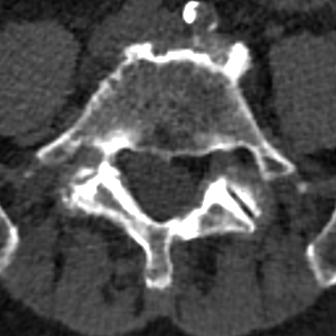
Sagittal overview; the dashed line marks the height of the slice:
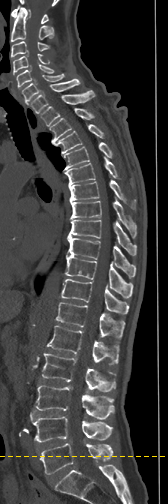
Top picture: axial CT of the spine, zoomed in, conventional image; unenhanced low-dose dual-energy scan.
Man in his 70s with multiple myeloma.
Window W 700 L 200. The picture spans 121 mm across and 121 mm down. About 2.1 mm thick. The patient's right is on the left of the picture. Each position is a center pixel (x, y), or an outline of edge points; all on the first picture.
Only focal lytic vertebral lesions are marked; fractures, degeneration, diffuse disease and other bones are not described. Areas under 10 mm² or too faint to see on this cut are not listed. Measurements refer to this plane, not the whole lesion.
The slice passes through L5.
Recorded lesions:
No lytic lesion was outlined on this cut.